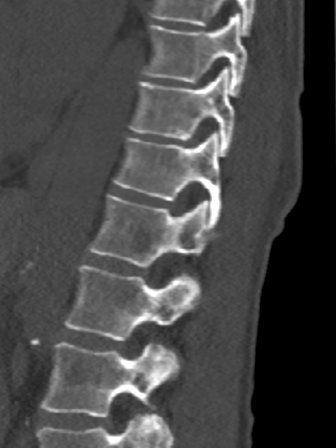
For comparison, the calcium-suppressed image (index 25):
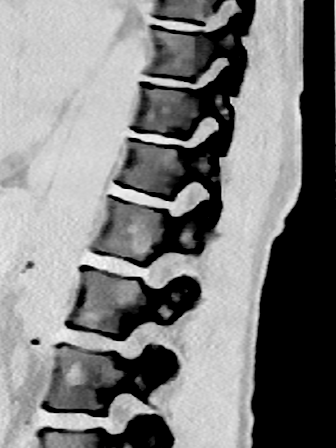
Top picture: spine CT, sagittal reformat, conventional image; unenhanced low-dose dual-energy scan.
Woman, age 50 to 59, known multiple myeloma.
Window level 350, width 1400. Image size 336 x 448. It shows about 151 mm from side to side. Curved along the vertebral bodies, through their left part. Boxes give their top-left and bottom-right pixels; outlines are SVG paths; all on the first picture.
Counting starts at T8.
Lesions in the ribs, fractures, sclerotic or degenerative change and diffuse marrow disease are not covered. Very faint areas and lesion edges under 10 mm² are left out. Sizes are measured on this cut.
Vertebrae in view: T8 to L3.
Levels:
T8: x1=152 y1=0 x2=255 y2=35
T9: x1=145 y1=14 x2=246 y2=95
T10: x1=130 y1=69 x2=233 y2=155
T11: x1=113 y1=133 x2=220 y2=228
T12: x1=89 y1=196 x2=216 y2=267
L1: x1=65 y1=265 x2=196 y2=341
L2: x1=41 y1=343 x2=170 y2=416
L3: x1=37 y1=415 x2=172 y2=447
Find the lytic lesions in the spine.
Focal lytic lesion, 14 mm, at x1=128 y1=226 x2=151 y2=253. 5 mm focal lytic lesion, at x1=180 y1=233 x2=189 y2=242. 11 mm focal lytic lesion, at x1=65 y1=364 x2=83 y2=384.
Summary: three focal lytic lesions. The largest measures 14 mm.